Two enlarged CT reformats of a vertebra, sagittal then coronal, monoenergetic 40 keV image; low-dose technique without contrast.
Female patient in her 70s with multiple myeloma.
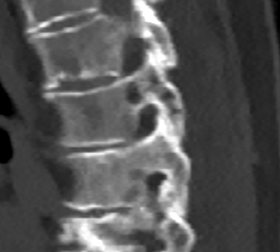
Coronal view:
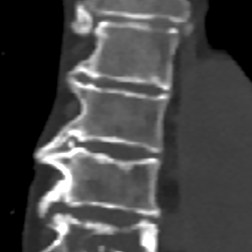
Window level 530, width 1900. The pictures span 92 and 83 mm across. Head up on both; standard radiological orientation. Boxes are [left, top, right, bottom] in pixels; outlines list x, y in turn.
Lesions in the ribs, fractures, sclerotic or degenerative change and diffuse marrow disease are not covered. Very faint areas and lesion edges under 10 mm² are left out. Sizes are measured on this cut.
Region: thoracic spine.
Centered on T6. Also in view: T4, T5, T7 and T8.
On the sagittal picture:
- 1.2 x 0.7 cm lytic lesion, at [49, 48, 79, 73].
- 0.5 x 0.4 cm lytic lesion, at [82, 106, 98, 117].
- 0.7 x 0.4 cm lytic lesion, at [126, 83, 139, 102].
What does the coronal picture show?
- 0.5 x 0.4 cm lytic lesion, at [146, 112, 157, 124].
- 0.7 x 0.5 cm lytic lesion, at [131, 166, 145, 184].
- Partly shown lytic lesion, at [66, 225, 143, 251].
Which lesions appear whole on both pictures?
The lesion at [82, 106, 98, 117] (sagittal) is the one at [146, 112, 157, 124] (coronal): 5 mm front to back, 4 mm side to side, 4 mm tall.